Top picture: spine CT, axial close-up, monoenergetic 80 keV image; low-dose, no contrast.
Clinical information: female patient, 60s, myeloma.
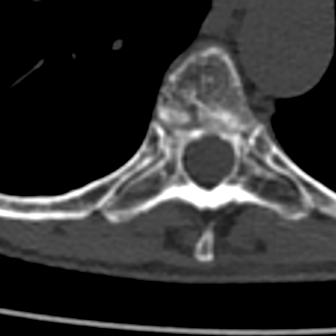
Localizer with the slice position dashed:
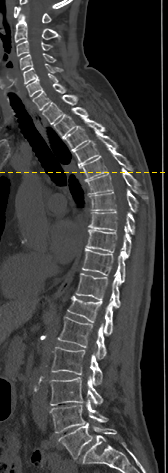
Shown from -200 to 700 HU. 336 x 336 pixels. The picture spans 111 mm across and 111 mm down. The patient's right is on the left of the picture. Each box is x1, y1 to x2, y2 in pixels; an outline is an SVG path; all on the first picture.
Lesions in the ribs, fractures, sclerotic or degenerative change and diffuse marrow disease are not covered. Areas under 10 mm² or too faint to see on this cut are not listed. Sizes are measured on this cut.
Levels in the slice: T5 and T6.
Lesions:
- Osteolytic lesion, 8 x 5 mm, at x1=178 y1=71 x2=198 y2=87.